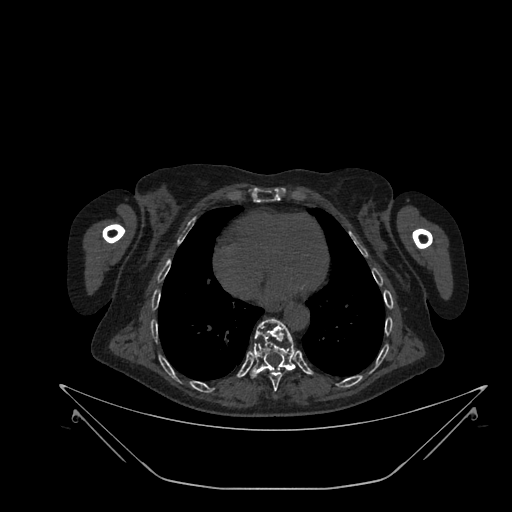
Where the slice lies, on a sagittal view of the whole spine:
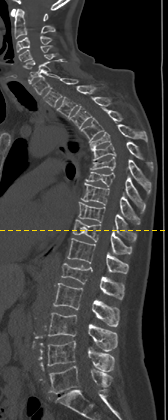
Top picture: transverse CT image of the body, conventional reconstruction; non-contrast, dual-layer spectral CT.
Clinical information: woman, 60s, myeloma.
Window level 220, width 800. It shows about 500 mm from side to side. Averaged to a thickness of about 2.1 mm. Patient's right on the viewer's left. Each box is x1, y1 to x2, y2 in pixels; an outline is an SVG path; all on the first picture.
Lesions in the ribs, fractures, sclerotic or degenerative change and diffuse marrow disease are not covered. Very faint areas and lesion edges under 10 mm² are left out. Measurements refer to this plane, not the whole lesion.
The slice cuts parts of T10 and T11.
The vertebra's cross-section is at x1=250 y1=319 x2=295 y2=378.
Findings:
Focal osteolytic lesion, 26 x 17 mm, seen as 4 separate areas, of which the first was measured, x1=268 y1=330 x2=290 y2=352, x1=258 y1=323 x2=276 y2=333, x1=255 y1=335 x2=264 y2=347 and x1=256 y1=346 x2=258 y2=350. 12 x 6 mm focal osteolytic lesion, at x1=257 y1=357 x2=263 y2=368.
Summary: two focal osteolytic lesions. The largest measures 26 x 17 mm.